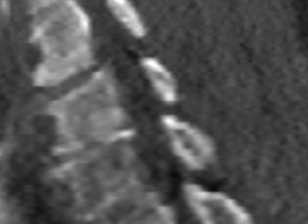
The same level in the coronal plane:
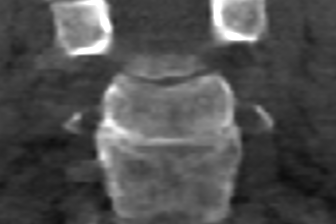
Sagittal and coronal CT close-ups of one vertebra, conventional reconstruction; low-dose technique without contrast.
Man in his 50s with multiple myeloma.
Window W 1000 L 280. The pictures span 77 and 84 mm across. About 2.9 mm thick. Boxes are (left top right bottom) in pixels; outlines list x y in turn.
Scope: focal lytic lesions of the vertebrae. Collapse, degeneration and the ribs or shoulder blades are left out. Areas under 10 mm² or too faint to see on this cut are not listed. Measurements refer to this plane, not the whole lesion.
Cervical and thoracic spine.
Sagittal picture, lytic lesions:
No lytic lesion was outlined on this cut.
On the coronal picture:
No focal lytic lesion is marked on this image.